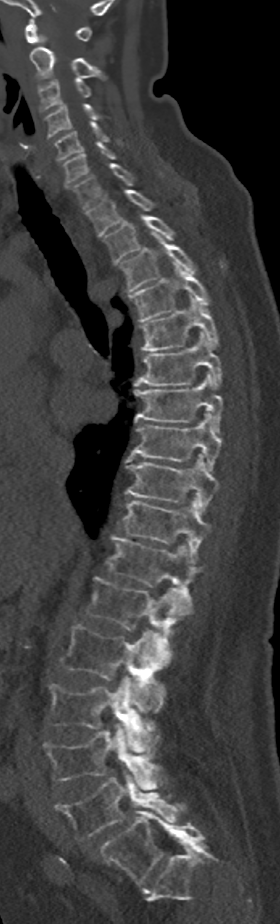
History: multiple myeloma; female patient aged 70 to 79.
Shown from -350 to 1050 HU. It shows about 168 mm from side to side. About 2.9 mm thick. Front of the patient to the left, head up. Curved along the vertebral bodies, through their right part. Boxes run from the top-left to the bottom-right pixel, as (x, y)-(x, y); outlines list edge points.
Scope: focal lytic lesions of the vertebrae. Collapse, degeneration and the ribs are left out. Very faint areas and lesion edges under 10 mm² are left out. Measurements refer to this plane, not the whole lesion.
Sagittal CT reformat of the spine, conventional image; unenhanced low-dose dual-energy scan.
Vertebrae in view: C1 to L5.
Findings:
| Finding | Size | Location |
|---|---|---|
| osteolytic lesion | 9 x 5 mm | (60, 140)-(70, 151) |
| osteolytic lesion | 6 x 3 mm | (154, 291)-(160, 300) |
| osteolytic lesion | 7 x 5 mm | (176, 316)-(183, 326) |
| osteolytic lesion | 5 x 3 mm | (178, 356)-(184, 361) |
| osteolytic lesion | 11 x 6 mm | (157, 393)-(173, 406) |
| osteolytic lesion | 11 x 8 mm | in 2 parts (size of the first), (147, 473)-(160, 486) and (163, 475)-(175, 483) |
| osteolytic lesion | 9 x 6 mm | (135, 507)-(144, 520) |
| osteolytic lesion | 12 x 8 mm | (166, 562)-(185, 574) |
| osteolytic lesion | 10 x 5 mm | (75, 646)-(82, 662) |
| osteolytic lesion | 14 x 7 mm | (72, 806)-(85, 828) |
| osteolytic lesion | 8 x 5 mm | (90, 798)-(102, 806) |
| osteolytic lesion | 15 x 6 mm | (128, 846)-(148, 863) |